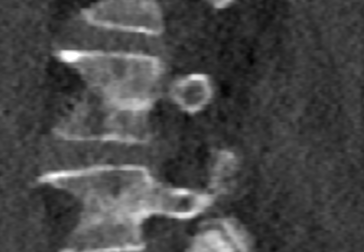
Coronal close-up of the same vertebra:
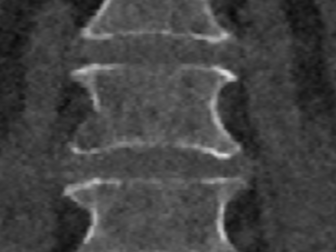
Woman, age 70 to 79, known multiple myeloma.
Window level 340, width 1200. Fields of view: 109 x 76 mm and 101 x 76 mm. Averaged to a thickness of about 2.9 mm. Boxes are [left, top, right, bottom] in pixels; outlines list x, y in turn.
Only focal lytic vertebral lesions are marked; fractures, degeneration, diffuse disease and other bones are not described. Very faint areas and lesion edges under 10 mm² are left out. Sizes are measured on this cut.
Two enlarged CT reformats of a vertebra, sagittal then coronal, conventional image; low-dose technique without contrast.
Lumbar spine.
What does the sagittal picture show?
- 1.2 x 0.6 cm focal lytic lesion, at [83, 98, 106, 137].
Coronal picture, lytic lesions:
- 1.2 x 0.9 cm focal lytic lesion, at [77, 112, 109, 151].
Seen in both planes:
The lesion at [83, 98, 106, 137] (sagittal) is the one at [77, 112, 109, 151] (coronal): 7 mm front to back, 10 mm side to side, 12 mm tall.